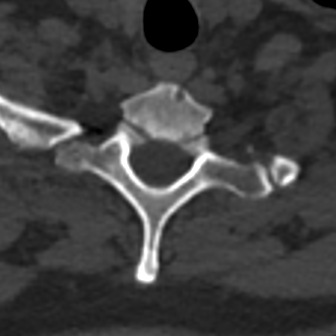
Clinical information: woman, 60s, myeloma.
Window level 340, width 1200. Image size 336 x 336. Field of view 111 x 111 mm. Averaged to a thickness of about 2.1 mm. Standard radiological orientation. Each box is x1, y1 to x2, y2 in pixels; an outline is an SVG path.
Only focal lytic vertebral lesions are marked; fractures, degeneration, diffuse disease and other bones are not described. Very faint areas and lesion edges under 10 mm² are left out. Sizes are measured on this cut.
Axial CT of the spine, zoomed in, conventional reconstruction; low-dose, no contrast.
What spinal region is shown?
Cervical and thoracic spine.
Levels in the slice: C7 and T1.
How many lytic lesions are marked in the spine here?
No focal lytic lesion is marked on this image.